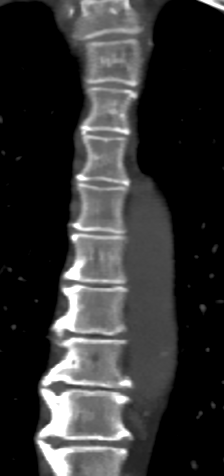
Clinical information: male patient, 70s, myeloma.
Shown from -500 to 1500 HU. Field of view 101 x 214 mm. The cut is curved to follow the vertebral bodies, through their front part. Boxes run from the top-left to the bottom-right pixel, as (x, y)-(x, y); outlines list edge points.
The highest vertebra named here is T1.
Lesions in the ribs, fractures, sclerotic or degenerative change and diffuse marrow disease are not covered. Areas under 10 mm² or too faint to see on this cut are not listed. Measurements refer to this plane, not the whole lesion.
Coronal reconstruction of a spine CT, 40 keV virtual monoenergetic image; non-contrast, dual-layer spectral CT.
The image shows T1 to T10.
Findings:
[{"label": "lytic lesion", "size": "5 x 4 mm", "location": "(118, 10)-(126, 20)"},
{"label": "lytic lesion", "size": "4 x 3 mm", "location": "(92, 355)-(98, 363)"}]